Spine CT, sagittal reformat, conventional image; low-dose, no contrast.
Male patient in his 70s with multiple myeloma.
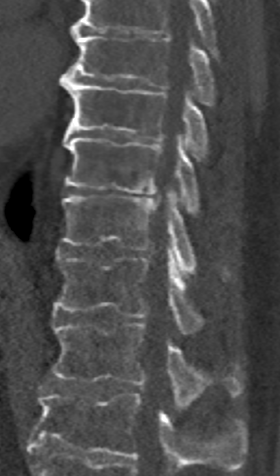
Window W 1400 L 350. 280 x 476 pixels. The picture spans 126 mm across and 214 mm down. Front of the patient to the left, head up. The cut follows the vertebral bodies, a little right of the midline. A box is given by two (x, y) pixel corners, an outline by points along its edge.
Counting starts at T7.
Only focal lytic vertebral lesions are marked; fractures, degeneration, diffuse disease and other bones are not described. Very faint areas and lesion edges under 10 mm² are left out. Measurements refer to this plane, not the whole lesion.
Levels shown: T7 to L3.
Lesions:
[{"label": "focal osteolytic lesion", "size": "19 x 13 mm", "location": "outline (91, 146) (97, 147) (100, 154) (112, 149) (121, 150) (121, 161) (111, 165) (111, 168) (117, 171) (117, 177) (111, 178) (107, 176) (109, 166) (104, 160) (86, 157) (85, 150)", "density": "attenuation near 40 HU"},
{"label": "focal osteolytic lesion", "size": "10 x 5 mm", "location": "(65, 351)-(76, 372)"}]